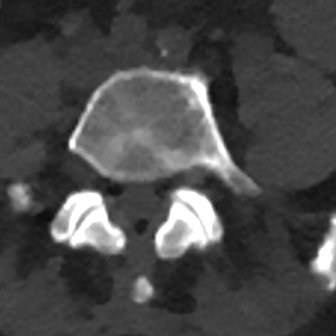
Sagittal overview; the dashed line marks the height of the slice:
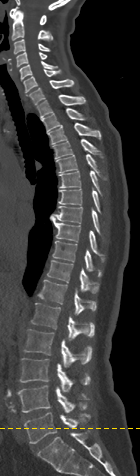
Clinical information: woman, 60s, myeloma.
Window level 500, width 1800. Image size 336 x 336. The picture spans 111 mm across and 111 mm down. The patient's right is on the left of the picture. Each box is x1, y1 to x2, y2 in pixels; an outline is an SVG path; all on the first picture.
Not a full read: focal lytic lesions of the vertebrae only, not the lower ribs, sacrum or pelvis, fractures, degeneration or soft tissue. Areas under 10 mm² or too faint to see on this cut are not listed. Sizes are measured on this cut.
Top picture: axial CT of the spine, zoomed in, monoenergetic 40 keV image; low-dose technique without contrast.
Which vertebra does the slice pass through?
The slice passes through L5.
Vertebra: x1=70 y1=68 x2=255 y2=257.
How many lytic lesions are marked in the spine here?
No focal lytic lesion is marked on this image.